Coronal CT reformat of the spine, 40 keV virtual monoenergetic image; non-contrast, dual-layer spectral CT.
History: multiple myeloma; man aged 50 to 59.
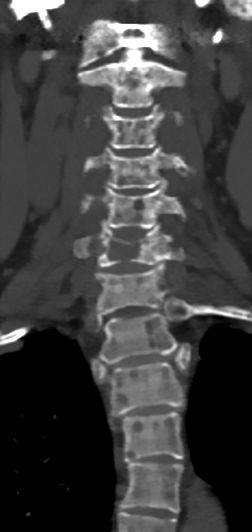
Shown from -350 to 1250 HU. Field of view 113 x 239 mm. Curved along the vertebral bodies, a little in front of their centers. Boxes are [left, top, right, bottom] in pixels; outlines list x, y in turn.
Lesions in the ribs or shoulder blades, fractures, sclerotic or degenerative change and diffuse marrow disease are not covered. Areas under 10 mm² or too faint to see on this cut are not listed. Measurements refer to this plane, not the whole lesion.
The image shows C1 to T5.
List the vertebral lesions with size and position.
Focal osteolytic lesion, 7 mm, at [117, 129, 127, 143]. 4 mm focal osteolytic lesion, at [119, 177, 126, 184]. 11 mm focal osteolytic lesion, at [132, 199, 144, 222]. Focal osteolytic lesion, 19 mm, outline [136, 237, 145, 238, 140, 242, 139, 250, 134, 258, 121, 262, 108, 257, 108, 244, 111, 238, 116, 240]. 7 mm focal osteolytic lesion, at [145, 320, 155, 334]. Focal osteolytic lesion, 5 mm, at [117, 393, 126, 403]. 5 mm focal osteolytic lesion, at [161, 368, 168, 377]. Focal osteolytic lesion, 5 mm, at [133, 422, 142, 431]. Focal osteolytic lesion, 13 mm, at [164, 418, 176, 446]. Focal osteolytic lesion, 5 mm, at [164, 491, 174, 499].
Summary: ten focal osteolytic lesions. The largest measures 19 mm.